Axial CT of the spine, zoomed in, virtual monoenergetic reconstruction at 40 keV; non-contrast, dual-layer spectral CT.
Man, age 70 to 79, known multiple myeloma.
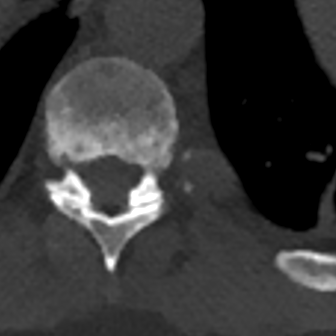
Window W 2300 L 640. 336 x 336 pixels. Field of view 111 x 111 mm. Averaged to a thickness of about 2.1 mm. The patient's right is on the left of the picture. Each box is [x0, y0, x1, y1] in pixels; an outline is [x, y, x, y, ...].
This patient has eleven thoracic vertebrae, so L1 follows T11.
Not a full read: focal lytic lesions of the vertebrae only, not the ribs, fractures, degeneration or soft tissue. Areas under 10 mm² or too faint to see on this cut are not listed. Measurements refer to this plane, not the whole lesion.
Region: thoracic spine.
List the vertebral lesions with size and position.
No focal lytic lesion is marked on this image.